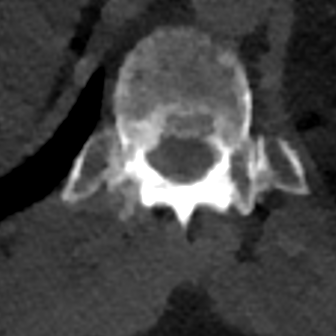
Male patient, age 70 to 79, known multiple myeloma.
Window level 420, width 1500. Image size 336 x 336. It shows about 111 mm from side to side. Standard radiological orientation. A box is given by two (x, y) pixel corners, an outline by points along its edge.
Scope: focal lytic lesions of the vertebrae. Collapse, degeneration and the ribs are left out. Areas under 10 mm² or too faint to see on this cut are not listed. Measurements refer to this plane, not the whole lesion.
Transverse CT image centered on the spine, monoenergetic 40 keV image; low-dose technique without contrast.
The slice lies in the thoracic spine.
This is T12.
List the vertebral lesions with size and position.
12 x 5 mm lytic lesion, at (231, 156)-(248, 190).